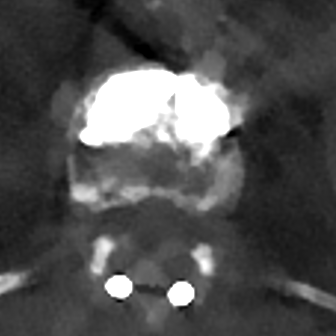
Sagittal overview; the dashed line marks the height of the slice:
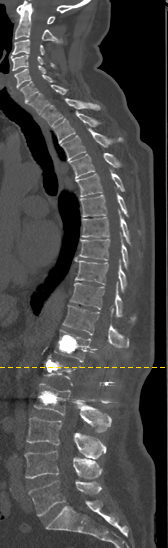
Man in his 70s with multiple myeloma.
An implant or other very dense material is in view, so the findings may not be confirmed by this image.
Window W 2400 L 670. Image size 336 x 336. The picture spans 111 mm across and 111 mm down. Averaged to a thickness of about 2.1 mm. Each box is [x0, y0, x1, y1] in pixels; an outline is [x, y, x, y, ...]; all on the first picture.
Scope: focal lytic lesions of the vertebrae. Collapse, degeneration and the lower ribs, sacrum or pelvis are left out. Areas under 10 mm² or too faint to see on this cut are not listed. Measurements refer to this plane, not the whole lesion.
Top picture: axial CT slice, enlarged on the vertebra, monoenergetic 40 keV image; low-dose, no contrast.
This is L1.
L1 lies at [67, 68, 243, 275].
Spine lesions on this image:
No focal lytic lesion is marked on this image.